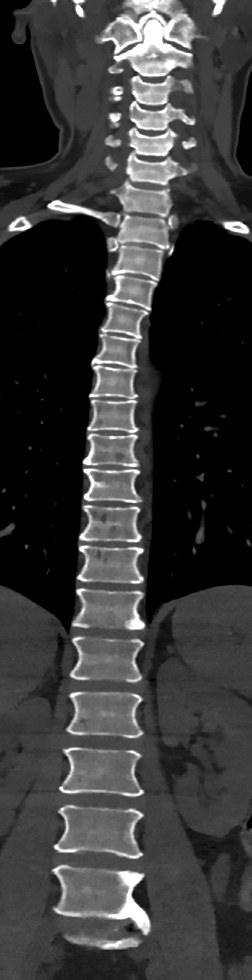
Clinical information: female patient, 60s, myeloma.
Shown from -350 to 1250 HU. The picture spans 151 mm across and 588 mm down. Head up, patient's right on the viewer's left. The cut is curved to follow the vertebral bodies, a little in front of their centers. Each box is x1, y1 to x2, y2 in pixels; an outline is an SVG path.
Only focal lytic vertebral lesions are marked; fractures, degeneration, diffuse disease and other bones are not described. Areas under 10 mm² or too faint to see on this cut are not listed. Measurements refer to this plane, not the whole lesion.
Coronal reconstruction of a spine CT, monoenergetic 40 keV image; non-contrast, dual-layer spectral CT.
Vertebrae in view: C1 to L5.
Recorded lesions:
Lytic lesion, 0.5 x 0.3 cm, at x1=116 y1=453 x2=123 y2=458. Lytic lesion, 0.6 x 0.3 cm, at x1=101 y1=512 x2=106 y2=522.
Total: two lytic lesions. Largest: 0.6 x 0.3 cm.